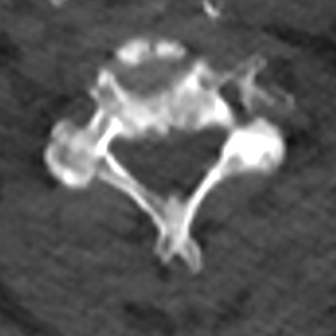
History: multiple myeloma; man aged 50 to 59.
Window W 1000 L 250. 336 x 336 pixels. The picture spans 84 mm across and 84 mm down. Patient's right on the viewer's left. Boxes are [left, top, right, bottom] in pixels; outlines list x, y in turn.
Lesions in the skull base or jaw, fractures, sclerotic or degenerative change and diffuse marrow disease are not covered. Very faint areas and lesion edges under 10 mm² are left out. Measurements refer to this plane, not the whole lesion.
Transverse CT image centered on the spine, conventional image; non-contrast, dual-layer spectral CT.
Region: cervical spine.
The slice cuts parts of C4 and C5.
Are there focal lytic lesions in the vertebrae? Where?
No lytic lesion was outlined on this cut.